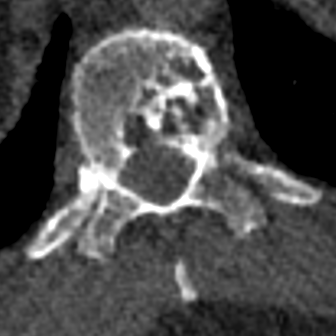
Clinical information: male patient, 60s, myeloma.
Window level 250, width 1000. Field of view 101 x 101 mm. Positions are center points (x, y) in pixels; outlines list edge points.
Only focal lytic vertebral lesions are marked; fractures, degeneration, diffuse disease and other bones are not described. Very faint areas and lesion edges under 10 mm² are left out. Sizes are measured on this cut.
Axial CT slice, enlarged on the vertebra, standard (polyenergetic) image; low-dose technique without contrast.
Thoracic spine.
Levels in the slice: T10 and T11.
Spine lesions on this image:
10 by 6 mm focal lytic lesion, at center (137, 131); attenuation near -30 HU. Focal lytic lesion, 5 by 4 mm, at center (168, 127). 7 by 4 mm focal lytic lesion, at center (189, 69). Focal lytic lesion, 9 by 5 mm, outline (202, 97) (207, 100) (210, 110) (206, 117) (199, 118) (197, 123) (193, 124) (189, 120) (189, 113) (201, 103).
Total: four focal lytic lesions.